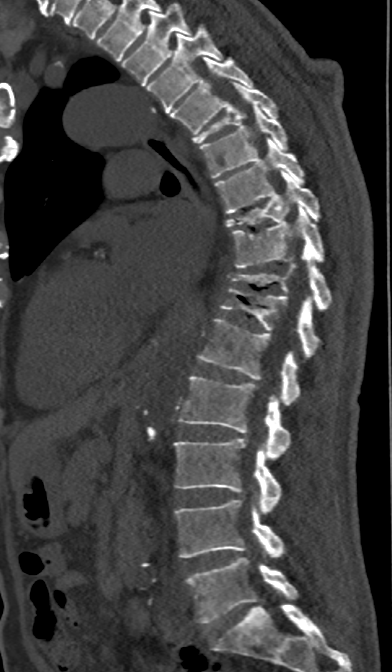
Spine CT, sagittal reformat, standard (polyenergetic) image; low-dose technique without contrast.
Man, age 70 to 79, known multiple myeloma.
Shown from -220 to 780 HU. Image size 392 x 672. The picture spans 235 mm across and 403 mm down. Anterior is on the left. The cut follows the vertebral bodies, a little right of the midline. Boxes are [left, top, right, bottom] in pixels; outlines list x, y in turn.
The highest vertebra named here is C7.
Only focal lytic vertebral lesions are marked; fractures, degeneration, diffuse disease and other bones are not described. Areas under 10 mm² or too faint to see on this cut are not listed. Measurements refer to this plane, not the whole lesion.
Levels shown: C7 to L5.
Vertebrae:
C7: [51, 0, 80, 21]; T1: [67, 0, 116, 38]; T2: [97, 0, 160, 60]; T3: [122, 3, 189, 86]; T4: [148, 27, 221, 112]; T5: [170, 58, 252, 134]; T6: [193, 83, 277, 142]; T7: [200, 108, 287, 176]; T8: [215, 139, 304, 212]; T9: [226, 174, 319, 225]; T10: [233, 208, 322, 266]; T11: [232, 247, 330, 309]; T12: [221, 289, 319, 357]; L1: [198, 319, 300, 404]; L2: [178, 376, 290, 459]; L3: [174, 439, 280, 512]; L4: [175, 500, 283, 557]; L5: [187, 558, 298, 622]
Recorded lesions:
8 by 5 mm focal osteolytic lesion, at [216, 155, 225, 166]. 7 by 5 mm focal osteolytic lesion, at [226, 339, 233, 350].
Total: two focal osteolytic lesions.